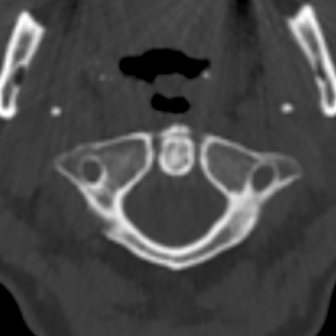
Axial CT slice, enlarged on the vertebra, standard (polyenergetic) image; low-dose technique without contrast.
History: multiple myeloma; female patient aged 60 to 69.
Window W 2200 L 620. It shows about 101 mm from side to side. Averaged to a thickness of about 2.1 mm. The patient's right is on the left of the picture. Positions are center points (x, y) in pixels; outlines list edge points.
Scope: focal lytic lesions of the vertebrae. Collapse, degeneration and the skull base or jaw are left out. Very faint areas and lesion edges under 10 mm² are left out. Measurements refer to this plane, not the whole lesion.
Levels in the slice: C1 and C2.
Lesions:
No lytic lesion was outlined on this cut.